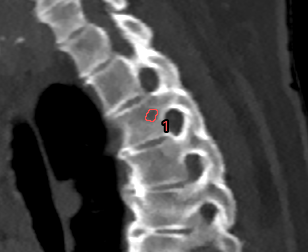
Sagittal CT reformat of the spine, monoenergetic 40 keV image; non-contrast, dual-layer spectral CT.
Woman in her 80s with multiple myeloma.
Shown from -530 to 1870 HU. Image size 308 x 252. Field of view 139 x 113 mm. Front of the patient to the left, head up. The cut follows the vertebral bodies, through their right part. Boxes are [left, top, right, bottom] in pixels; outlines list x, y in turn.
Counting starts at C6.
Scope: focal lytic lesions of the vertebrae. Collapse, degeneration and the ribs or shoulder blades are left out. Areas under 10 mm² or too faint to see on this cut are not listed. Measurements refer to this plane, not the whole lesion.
The image shows C6 to T6.
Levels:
C6: [35, 0, 61, 19]; C7: [42, 0, 125, 43]; T1: [60, 13, 152, 77]; T2: [87, 49, 179, 115]; T3: [112, 74, 204, 152]; T4: [121, 116, 224, 191]; T5: [126, 164, 235, 232]; T6: [128, 214, 241, 251]
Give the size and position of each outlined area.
1. 6 mm focal osteolytic lesion, at [146, 110, 156, 120].